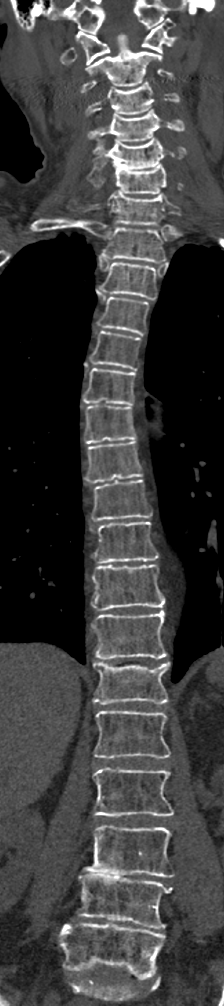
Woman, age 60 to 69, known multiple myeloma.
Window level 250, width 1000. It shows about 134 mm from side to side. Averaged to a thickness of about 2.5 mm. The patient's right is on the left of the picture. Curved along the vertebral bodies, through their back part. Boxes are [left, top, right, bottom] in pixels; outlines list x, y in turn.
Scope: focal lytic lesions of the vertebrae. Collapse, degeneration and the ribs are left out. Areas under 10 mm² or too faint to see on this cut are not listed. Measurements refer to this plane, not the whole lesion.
Coronal reconstruction of a spine CT, conventional image; non-contrast, dual-layer spectral CT.
Levels shown: C1 to L5.
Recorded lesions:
| Label | Size on this cut | Position |
|---|---|---|
| focal osteolytic lesion | 6 x 5 mm | [139, 90, 148, 98] |
| focal osteolytic lesion | 7 x 4 mm | [144, 147, 151, 157] |
| focal osteolytic lesion | 14 x 5 mm | [99, 337, 109, 360] |
| focal osteolytic lesion | 8 x 5 mm | [93, 376, 100, 389] |
| focal osteolytic lesion | 5 x 3 mm | [96, 509, 101, 516] |
| focal osteolytic lesion | 9 x 7 mm | [103, 717, 114, 731] |
| focal osteolytic lesion | 10 x 5 mm | [102, 790, 111, 805] |
| focal osteolytic lesion | 6 x 3 mm | [161, 807, 170, 812] |
| focal osteolytic lesion | 14 x 9 mm | [123, 836, 137, 858] |
| focal osteolytic lesion | 5 x 3 mm | [89, 888, 97, 893] |
| focal osteolytic lesion | 8 x 7 mm | [65, 936, 77, 947] |
| focal osteolytic lesion | 7 x 5 mm | [108, 932, 118, 941] |
| focal osteolytic lesion | 9 x 4 mm | [132, 947, 139, 960] |